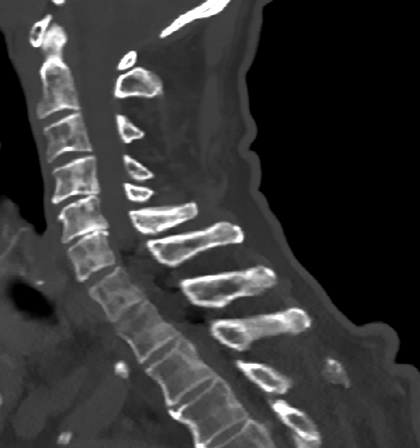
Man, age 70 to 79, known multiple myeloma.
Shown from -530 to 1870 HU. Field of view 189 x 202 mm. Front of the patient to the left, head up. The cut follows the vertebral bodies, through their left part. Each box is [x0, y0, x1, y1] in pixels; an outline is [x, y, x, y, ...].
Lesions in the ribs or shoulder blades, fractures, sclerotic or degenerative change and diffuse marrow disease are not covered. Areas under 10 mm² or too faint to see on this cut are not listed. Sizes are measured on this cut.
Spine CT, sagittal reformat, monoenergetic 40 keV image; non-contrast, dual-layer spectral CT.
Levels shown: C1 to T4.
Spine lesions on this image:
- Osteolytic lesion, 7 by 5 mm, at [52, 126, 66, 137].
- Osteolytic lesion, 6 by 4 mm, seen as 2 separate areas, of which the first was measured, [74, 247, 85, 255] and [87, 241, 94, 250].
- Osteolytic lesion, 5 by 4 mm, at [132, 320, 142, 329].
- Osteolytic lesion, 11 by 8 mm, at [189, 400, 208, 419].